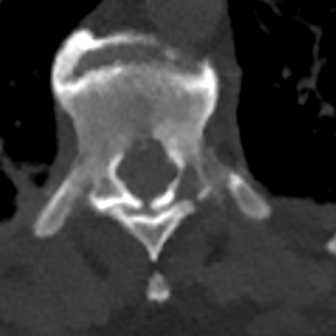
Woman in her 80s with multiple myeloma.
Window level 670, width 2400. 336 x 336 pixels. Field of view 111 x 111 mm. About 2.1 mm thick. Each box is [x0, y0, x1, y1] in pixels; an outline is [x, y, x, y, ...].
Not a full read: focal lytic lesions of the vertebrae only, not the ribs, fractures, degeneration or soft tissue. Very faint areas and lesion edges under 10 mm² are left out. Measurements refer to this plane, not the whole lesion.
Transverse CT image centered on the spine, monoenergetic 40 keV image; low-dose technique without contrast.
The slice lies in the thoracic spine.
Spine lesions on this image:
[{"label": "focal lytic lesion", "size": "1.4 x 0.6 cm", "location": "[177, 164, 196, 205]"}]